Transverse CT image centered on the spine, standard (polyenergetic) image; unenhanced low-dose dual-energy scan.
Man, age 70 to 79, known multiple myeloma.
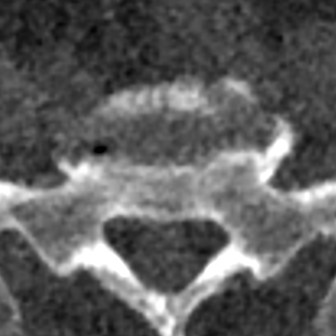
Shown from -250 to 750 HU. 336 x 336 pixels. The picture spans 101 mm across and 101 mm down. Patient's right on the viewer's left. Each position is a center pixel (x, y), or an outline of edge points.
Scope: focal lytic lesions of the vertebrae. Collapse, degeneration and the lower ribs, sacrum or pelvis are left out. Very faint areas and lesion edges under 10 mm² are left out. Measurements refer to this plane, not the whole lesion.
Region: lumbar spine.
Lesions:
No lytic lesion is recorded on this cut.